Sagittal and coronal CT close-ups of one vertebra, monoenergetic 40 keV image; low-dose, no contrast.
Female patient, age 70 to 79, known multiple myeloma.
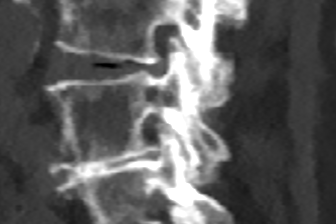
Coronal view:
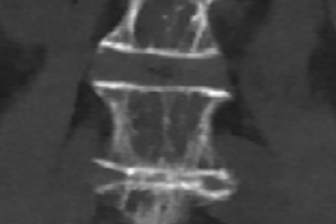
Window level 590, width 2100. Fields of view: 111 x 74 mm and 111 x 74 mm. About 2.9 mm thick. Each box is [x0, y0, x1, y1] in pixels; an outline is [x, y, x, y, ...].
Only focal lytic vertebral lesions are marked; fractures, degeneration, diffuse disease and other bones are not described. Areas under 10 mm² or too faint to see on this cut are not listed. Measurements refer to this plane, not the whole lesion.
Region: lumbar spine.
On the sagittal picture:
| Finding | Size | Location |
|---|---|---|
| focal osteolytic lesion | partly shown | outline [73, 0, 82, 0, 80, 3, 85, 7, 96, 5, 101, 8, 110, 4, 123, 12, 132, 7, 136, 0, 147, 0, 146, 15, 130, 29, 121, 25, 117, 20, 111, 33, 108, 33, 101, 24, 88, 28, 79, 23, 77, 32, 70, 42, 66, 37, 72, 32, 72, 26, 75, 23] |
| focal osteolytic lesion | 26 by 19 mm | outline [107, 86, 114, 91, 120, 89, 127, 95, 130, 112, 127, 141, 122, 150, 95, 144, 82, 157, 72, 106, 84, 99, 92, 101, 99, 98, 102, 89] |
| focal osteolytic lesion | 9 by 5 mm | [146, 89, 171, 104] |
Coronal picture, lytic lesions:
| Label | Size on this cut | Position |
|---|---|---|
| focal osteolytic lesion | partly shown | outline [143, 0, 189, 0, 195, 6, 189, 17, 194, 32, 192, 42, 179, 42, 176, 47, 156, 47, 153, 44, 141, 47, 134, 39, 134, 25] |
| focal osteolytic lesion | 24 by 12 mm | in 2 parts (size of the first), outline [134, 92, 156, 92, 162, 101, 162, 155, 156, 161, 142, 159, 131, 143, 131, 136, 136, 130, 131, 124, 132, 116, 127, 112, 131, 94] and outline [193, 92, 205, 97, 207, 101, 198, 113, 197, 132, 194, 138, 186, 142, 185, 153, 182, 156, 173, 157, 175, 149, 166, 133, 172, 122, 169, 118, 169, 104, 178, 94, 188, 95] |
| focal osteolytic lesion | 8 by 6 mm | outline [132, 190, 146, 190, 151, 200, 140, 202, 135, 210, 128, 208, 128, 196] |